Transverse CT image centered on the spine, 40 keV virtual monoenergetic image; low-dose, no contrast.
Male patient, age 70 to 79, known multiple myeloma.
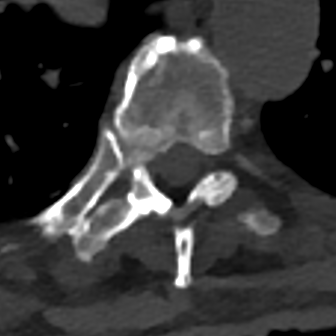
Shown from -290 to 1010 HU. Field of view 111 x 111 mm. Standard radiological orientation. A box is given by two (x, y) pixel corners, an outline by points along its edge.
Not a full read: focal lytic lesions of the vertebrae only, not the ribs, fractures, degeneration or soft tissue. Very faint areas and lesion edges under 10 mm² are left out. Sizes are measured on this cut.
The slice lies in the thoracic spine.
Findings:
No focal lytic lesion is marked on this image.